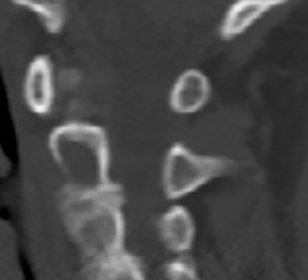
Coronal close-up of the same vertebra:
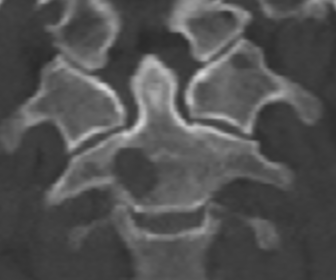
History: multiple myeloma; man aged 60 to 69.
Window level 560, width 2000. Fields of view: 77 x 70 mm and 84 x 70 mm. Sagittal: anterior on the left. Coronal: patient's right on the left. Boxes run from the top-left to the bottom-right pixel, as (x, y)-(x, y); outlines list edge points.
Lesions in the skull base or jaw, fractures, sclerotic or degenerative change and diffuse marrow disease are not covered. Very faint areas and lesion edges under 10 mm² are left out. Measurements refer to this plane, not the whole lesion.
Spine CT, one level in sagittal and coronal reformats, conventional reconstruction; unenhanced low-dose dual-energy scan.
Region: cervical spine.
The pictures are centered on C2. Neighbors in view: C1, C3 and C4.
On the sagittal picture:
Osteolytic lesion, 13 mm, at (62, 141)-(96, 183).
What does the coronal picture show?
Osteolytic lesion, 13 mm, at (112, 148)-(157, 197).
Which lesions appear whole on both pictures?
The lesion at (62, 141)-(96, 183) (sagittal) is the one at (112, 148)-(157, 197) (coronal): 9 mm front to back, 11 mm side to side, 12 mm tall.